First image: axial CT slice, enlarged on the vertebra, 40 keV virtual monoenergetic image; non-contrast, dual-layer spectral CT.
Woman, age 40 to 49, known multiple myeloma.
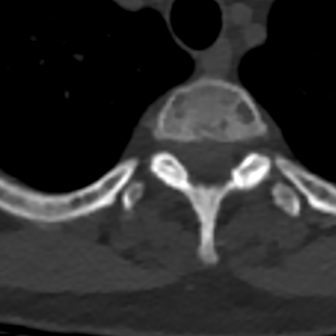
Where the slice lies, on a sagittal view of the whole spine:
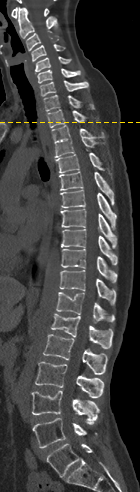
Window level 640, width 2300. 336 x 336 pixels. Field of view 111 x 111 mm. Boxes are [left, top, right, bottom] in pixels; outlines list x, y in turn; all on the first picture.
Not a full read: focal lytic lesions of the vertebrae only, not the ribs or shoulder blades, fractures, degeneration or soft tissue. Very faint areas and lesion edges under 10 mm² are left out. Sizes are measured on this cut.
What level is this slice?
The slice cuts parts of T2 and T3.
Vertebra: [152, 78, 263, 262].
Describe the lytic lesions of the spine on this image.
- Lytic lesion, 7 by 4 mm, at [237, 104, 254, 123].